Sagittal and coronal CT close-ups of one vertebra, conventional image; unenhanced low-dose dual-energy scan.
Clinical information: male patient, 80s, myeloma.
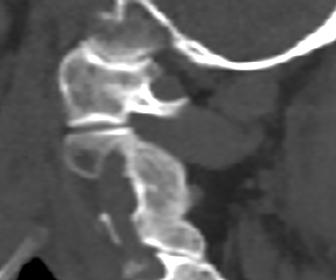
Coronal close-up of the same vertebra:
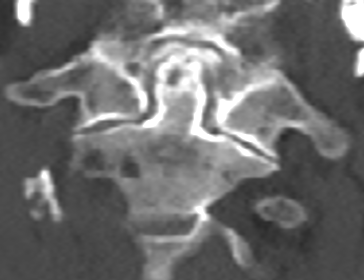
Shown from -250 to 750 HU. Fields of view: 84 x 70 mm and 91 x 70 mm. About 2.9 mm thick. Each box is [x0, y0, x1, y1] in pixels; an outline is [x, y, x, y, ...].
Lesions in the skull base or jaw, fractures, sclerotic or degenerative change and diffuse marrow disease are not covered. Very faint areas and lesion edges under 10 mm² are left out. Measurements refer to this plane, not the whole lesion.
Region: cervical spine.
Centered on C2. Neighbors in view: C1, C3 and C4.
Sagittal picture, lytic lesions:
- 7 x 5 mm focal lytic lesion, at [71, 149, 94, 169].
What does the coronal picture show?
6 x 5 mm focal lytic lesion, at [82, 149, 103, 169].
6 x 5 mm focal lytic lesion, at [120, 156, 138, 179].
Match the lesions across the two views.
The lesion at [71, 149, 94, 169] (sagittal) is the one at [82, 149, 103, 169] (coronal).